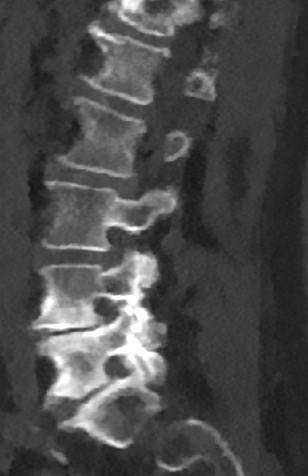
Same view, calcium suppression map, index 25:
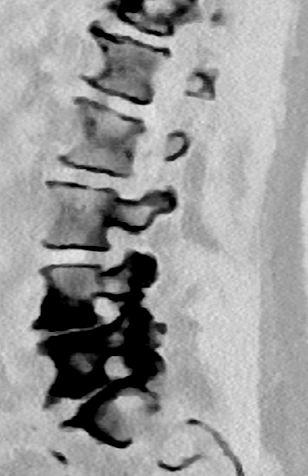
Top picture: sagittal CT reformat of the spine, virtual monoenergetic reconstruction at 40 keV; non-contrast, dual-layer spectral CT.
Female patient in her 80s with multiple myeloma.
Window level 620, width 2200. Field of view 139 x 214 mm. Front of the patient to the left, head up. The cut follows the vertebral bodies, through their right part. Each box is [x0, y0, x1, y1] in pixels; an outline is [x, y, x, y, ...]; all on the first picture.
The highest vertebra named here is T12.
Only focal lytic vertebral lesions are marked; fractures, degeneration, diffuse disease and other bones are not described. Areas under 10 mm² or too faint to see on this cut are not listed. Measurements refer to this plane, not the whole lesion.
The image shows T12 to L5.
Levels:
T12: [109, 0, 233, 35]
L1: [84, 25, 214, 105]
L2: [59, 97, 189, 176]
L3: [43, 180, 177, 287]
L4: [30, 251, 164, 340]
L5: [39, 306, 164, 404]
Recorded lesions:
No focal lytic lesion is marked on this image.